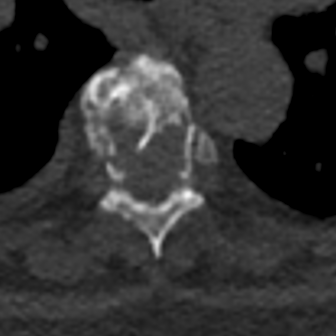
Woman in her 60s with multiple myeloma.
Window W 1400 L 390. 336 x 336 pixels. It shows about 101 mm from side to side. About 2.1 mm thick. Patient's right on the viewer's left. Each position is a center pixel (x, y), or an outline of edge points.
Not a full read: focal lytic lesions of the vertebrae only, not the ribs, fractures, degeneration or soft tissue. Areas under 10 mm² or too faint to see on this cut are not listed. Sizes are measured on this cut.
Spine CT, axial close-up, conventional image; unenhanced low-dose dual-energy scan.
The slice lies in the thoracic spine.
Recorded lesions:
Focal lytic lesion, 18 x 12 mm, seen as 2 separate areas, of which the first was measured, outline (117, 108) (121, 110) (121, 117) (129, 125) (140, 123) (145, 129) (135, 144) (134, 158) (125, 167) (114, 164) (110, 159) (116, 153) (116, 143) (105, 119) (114, 114) and center (166, 144).